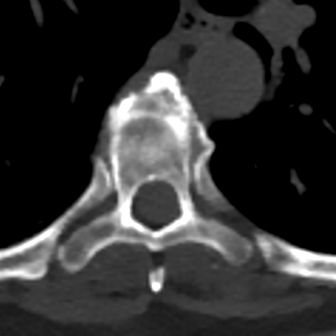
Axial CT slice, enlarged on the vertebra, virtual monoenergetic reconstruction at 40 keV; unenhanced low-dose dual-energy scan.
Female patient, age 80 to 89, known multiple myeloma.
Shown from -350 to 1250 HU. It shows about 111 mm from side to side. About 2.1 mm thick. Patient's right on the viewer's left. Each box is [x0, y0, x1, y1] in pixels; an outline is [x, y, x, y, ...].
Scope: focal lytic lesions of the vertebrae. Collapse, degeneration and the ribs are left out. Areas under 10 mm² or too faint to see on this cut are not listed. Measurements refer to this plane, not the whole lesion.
Region: thoracic spine.
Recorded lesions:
No lytic lesion was outlined on this cut.